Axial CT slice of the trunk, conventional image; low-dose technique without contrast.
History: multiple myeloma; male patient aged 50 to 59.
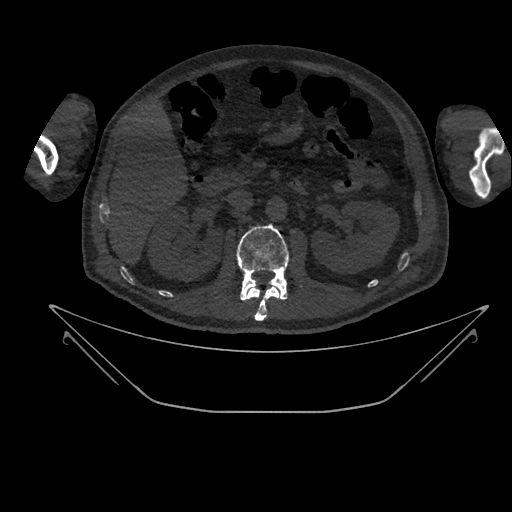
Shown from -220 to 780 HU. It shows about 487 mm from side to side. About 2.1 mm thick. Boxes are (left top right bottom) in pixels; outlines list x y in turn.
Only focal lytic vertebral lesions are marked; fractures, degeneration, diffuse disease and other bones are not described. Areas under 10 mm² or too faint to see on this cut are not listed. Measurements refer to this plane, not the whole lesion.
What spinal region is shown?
The slice lies in the lumbar spine.
Vertebra: (237 225 288 299).
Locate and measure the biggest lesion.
Focal osteolytic lesion, 42 mm, seen as 2 separate areas, of which the first was measured, outline (266 229 269 229 277 235 281 240 280 244 278 242 275 242 274 239 270 238 260 247 257 247 256 244 254 246 254 244 250 240 247 240 244 245 248 250 251 251 250 253 253 256 253 258 248 264 244 262 244 258 240 254 240 252 242 251 241 247 243 240 252 231 254 234 260 235 260 242 264 243 264 232) and (271 250 284 265).
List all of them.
- Focal osteolytic lesion, 42 mm, seen as 2 separate areas, of which the first was measured, outline (266 229 269 229 277 235 281 240 280 244 278 242 275 242 274 239 270 238 260 247 257 247 256 244 254 246 254 244 250 240 247 240 244 245 248 250 251 251 250 253 253 256 253 258 248 264 244 262 244 258 240 254 240 252 242 251 241 247 243 240 252 231 254 234 260 235 260 242 264 243 264 232) and (271 250 284 265).
- Focal osteolytic lesion, 14 mm, at (256 260 268 267).